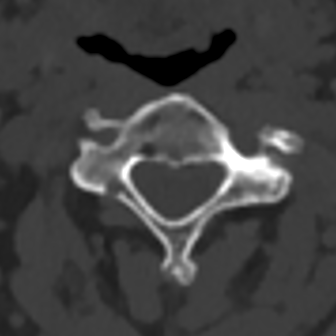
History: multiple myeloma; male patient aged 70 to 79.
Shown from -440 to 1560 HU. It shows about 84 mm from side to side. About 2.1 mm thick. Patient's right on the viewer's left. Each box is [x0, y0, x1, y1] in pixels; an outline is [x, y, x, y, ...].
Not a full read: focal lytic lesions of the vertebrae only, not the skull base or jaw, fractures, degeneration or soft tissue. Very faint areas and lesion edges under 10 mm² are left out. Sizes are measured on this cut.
Axial CT slice, enlarged on the vertebra, virtual monoenergetic reconstruction at 40 keV; unenhanced low-dose dual-energy scan.
Cervical spine.
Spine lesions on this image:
5 mm focal lytic lesion, at [143, 112, 162, 126].
Total: one focal lytic lesion.